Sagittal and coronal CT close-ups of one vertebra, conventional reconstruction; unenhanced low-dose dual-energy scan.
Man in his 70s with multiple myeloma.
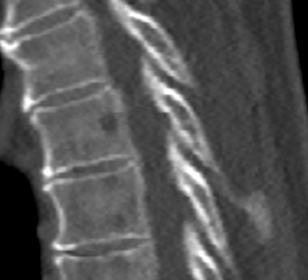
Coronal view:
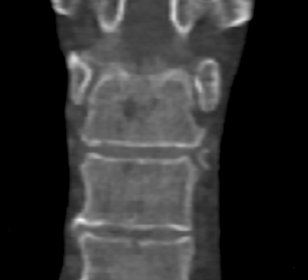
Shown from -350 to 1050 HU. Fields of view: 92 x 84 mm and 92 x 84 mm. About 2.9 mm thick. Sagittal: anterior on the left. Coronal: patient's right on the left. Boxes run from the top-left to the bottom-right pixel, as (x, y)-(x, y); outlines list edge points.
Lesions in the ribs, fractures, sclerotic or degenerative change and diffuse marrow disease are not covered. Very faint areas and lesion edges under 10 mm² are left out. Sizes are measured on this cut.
The pictures show the thoracic spine.
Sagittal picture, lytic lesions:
7 x 5 mm focal lytic lesion, at (100, 112)-(117, 134).
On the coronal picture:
Focal lytic lesion, 7 x 5 mm, at (120, 99)-(136, 121).
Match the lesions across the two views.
Sagittal (100, 112)-(117, 134) matches coronal (120, 99)-(136, 121); AP 5 mm, transverse 5 mm, craniocaudal 7 mm.